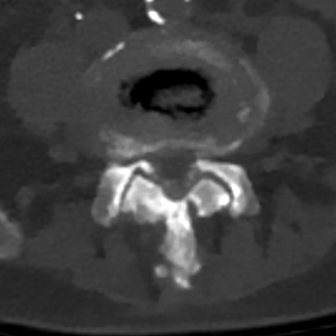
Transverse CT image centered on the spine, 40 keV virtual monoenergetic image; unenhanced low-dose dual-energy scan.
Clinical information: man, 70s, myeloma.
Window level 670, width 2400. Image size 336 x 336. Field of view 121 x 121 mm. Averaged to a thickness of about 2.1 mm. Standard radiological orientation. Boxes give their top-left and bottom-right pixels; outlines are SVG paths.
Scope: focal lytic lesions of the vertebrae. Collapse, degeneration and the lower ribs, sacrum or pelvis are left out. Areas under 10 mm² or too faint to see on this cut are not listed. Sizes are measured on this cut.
Region: lumbar spine.
The slice cuts parts of L4 and L5.
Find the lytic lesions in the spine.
No lytic lesion was outlined on this cut.